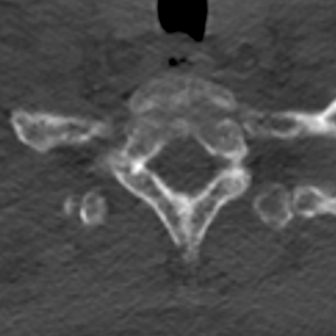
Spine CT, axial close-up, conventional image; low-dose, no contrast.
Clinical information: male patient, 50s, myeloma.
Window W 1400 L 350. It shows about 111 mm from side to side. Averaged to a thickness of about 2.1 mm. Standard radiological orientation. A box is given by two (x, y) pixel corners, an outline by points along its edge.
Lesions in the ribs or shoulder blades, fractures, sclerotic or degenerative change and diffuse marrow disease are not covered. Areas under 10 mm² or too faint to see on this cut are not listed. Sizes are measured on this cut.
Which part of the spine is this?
The slice lies in the cervical and thoracic spine.
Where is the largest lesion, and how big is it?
Focal lytic lesion, 1.0 x 0.6 cm, at (198, 123)-(225, 144).